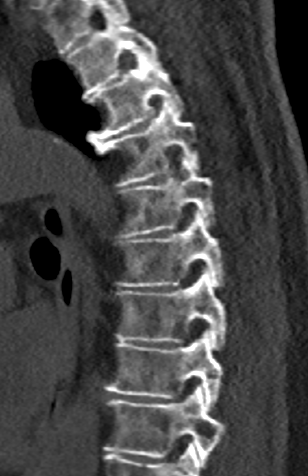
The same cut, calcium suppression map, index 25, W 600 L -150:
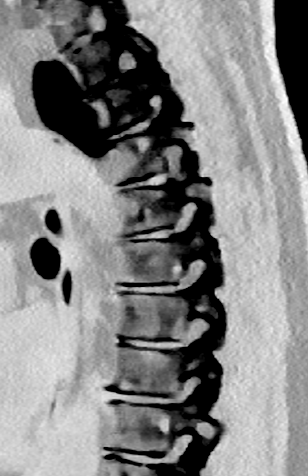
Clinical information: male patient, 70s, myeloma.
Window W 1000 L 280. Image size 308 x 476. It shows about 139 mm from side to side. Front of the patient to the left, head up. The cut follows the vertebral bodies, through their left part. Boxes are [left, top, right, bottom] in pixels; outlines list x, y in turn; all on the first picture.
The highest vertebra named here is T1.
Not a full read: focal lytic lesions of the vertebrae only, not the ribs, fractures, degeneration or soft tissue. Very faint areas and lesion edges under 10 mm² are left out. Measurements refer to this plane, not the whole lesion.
First image: sagittal reconstruction of a spine CT, conventional image; non-contrast, dual-layer spectral CT.
Vertebrae in view: T1 to T10.
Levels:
T1: [46, 0, 129, 52]
T2: [67, 12, 158, 95]
T3: [89, 55, 183, 139]
T4: [95, 103, 198, 184]
T5: [121, 159, 213, 236]
T6: [119, 213, 224, 287]
T7: [115, 271, 224, 348]
T8: [108, 333, 222, 408]
T9: [104, 387, 224, 467]
T10: [104, 444, 198, 475]
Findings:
11 mm focal osteolytic lesion, at [52, 6, 72, 29]; about 30 HU inside.
7 mm focal osteolytic lesion, at [136, 136, 148, 151].
8 mm focal osteolytic lesion, at [145, 256, 161, 269].
7 mm focal osteolytic lesion, at [172, 263, 181, 276].
14 mm focal osteolytic lesion, at [145, 305, 159, 336]; about 50 HU inside.
9 mm focal osteolytic lesion, at [173, 320, 185, 338].
6 mm focal osteolytic lesion, at [167, 381, 178, 390].
12 mm focal osteolytic lesion, at [151, 411, 168, 433]; about 40 HU inside.
Partly shown focal osteolytic lesion, at [110, 465, 119, 475].